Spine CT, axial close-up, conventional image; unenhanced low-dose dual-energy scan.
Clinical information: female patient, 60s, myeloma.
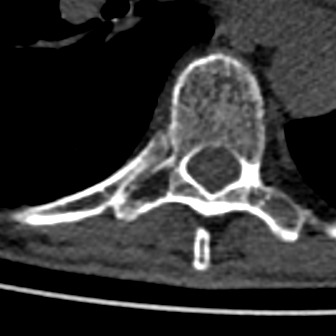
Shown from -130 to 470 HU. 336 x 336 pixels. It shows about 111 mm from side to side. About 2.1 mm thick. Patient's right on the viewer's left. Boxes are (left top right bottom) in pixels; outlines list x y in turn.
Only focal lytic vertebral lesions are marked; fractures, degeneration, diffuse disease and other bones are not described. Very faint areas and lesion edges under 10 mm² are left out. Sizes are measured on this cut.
Region: thoracic spine.
Lesions:
[{"label": "lytic lesion", "size": "8 mm", "location": "(215 74 236 88)"}]